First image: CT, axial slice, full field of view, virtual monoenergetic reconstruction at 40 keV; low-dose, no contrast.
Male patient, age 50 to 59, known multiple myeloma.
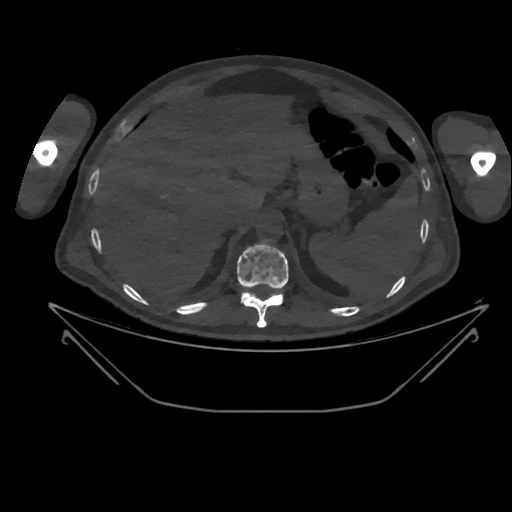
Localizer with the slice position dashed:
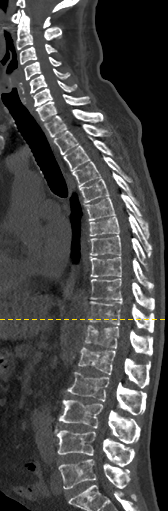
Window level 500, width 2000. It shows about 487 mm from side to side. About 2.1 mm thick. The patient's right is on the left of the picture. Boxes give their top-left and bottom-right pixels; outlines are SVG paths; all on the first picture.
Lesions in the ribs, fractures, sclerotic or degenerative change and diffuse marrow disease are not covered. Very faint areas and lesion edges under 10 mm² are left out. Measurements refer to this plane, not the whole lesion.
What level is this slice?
The slice cuts parts of T11 and T12.
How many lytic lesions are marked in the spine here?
One focal lytic lesion.
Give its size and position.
Focal lytic lesion, 1.0 x 0.6 cm, seen as 6 separate areas, of which the first was measured, x1=245 y1=271 x2=251 y2=280, x1=249 y1=251 x2=260 y2=261, x1=278 y1=258 x2=283 y2=268, x1=242 y1=258 x2=246 y2=263, x1=263 y1=272 x2=268 y2=277 and x1=262 y1=254 x2=267 y2=256.